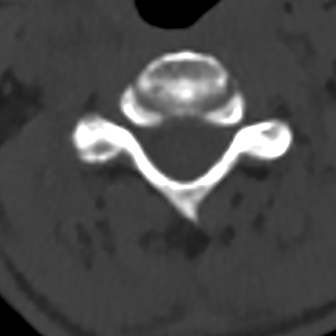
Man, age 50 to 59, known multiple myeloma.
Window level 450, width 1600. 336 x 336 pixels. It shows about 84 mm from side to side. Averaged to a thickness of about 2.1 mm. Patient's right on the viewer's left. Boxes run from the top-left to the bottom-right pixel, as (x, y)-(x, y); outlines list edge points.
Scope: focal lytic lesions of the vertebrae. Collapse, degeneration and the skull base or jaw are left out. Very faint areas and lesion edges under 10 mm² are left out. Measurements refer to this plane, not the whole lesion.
Axial CT of the spine, zoomed in, monoenergetic 40 keV image; non-contrast, dual-layer spectral CT.
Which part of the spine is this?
The slice lies in the cervical spine.
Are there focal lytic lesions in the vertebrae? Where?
No focal lytic lesion is marked on this image.